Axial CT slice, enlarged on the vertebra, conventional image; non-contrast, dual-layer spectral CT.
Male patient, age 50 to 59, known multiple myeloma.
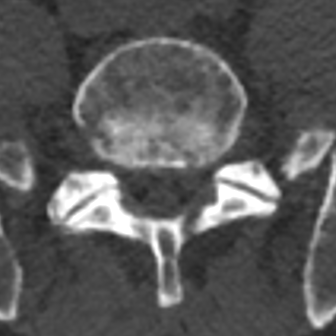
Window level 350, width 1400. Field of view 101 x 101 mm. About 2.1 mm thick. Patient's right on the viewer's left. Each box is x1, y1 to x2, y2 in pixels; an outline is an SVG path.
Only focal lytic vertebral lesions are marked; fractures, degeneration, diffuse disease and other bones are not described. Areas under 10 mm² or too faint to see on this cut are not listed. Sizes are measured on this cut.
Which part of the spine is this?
The slice lies in the lumbar spine.
Level: L5.
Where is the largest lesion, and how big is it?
Focal osteolytic lesion, 15 by 6 mm, seen as 2 separate areas, of which the first was measured, outline M117 58L119 61L116 64V73L122 77V85L129 94L127 106L118 103L111 96L104 79L108 67Z and x1=82 y1=89 x2=106 y2=125.
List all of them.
Focal osteolytic lesion, 15 by 6 mm, seen as 2 separate areas, of which the first was measured, outline M117 58L119 61L116 64V73L122 77V85L129 94L127 106L118 103L111 96L104 79L108 67Z and x1=82 y1=89 x2=106 y2=125.
Focal osteolytic lesion, 13 by 7 mm, seen as 4 separate areas, of which the first was measured, x1=163 y1=70 x2=205 y2=94, x1=218 y1=93 x2=236 y2=122, x1=175 y1=98 x2=189 y2=111 and x1=218 y1=76 x2=230 y2=87.